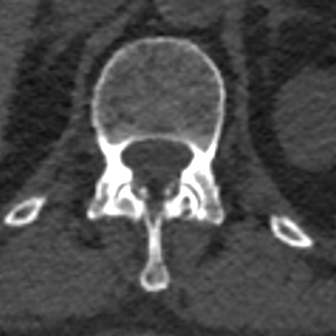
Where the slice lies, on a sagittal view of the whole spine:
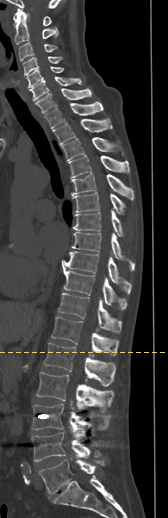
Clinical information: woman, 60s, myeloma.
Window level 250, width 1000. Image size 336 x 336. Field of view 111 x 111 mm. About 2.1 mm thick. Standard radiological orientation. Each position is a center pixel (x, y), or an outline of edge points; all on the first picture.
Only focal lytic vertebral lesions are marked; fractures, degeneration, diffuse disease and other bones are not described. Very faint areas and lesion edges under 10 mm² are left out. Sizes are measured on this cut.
Top picture: axial CT of the spine, zoomed in, standard (polyenergetic) image; low-dose technique without contrast.
Levels in the slice: T12 and L1.
Lesions:
No lytic lesion is recorded on this cut.